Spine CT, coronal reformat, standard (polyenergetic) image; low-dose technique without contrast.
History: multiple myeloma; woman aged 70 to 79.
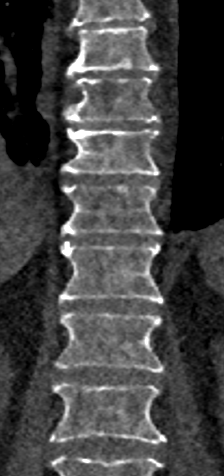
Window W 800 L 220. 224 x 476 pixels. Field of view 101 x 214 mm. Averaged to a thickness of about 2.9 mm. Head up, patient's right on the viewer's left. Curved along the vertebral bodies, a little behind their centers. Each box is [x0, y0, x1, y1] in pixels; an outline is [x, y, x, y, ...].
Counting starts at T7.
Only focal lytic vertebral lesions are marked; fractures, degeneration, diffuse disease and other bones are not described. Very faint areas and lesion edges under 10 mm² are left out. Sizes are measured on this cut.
The image shows T7 to L3.
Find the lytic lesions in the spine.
Lytic lesion, 6 by 4 mm, at [98, 6, 108, 16].
Lytic lesion, 10 by 4 mm, at [87, 48, 106, 59].
Lytic lesion, 15 by 12 mm, at [89, 79, 117, 112].
Lytic lesion, 11 by 7 mm, at [126, 134, 148, 150].
Lytic lesion, 7 by 5 mm, at [91, 196, 102, 209].
Lytic lesion, 6 by 3 mm, at [72, 414, 79, 427].